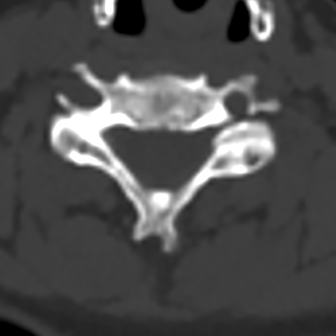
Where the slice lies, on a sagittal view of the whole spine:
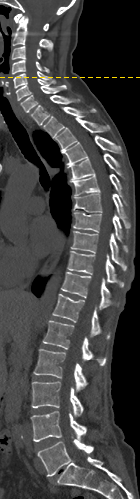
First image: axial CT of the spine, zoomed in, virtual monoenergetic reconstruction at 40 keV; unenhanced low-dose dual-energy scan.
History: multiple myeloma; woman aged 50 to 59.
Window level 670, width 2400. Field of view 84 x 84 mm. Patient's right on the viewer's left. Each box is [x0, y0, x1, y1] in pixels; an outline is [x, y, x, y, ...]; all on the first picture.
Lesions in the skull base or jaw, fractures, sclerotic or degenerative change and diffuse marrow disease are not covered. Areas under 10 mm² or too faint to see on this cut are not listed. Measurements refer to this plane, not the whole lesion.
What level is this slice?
This is C5.
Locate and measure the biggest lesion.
No focal lytic lesion is marked on this image.